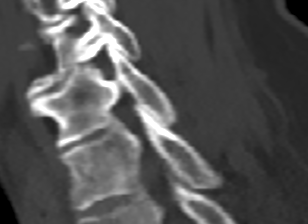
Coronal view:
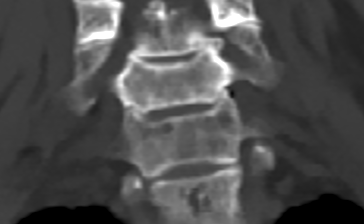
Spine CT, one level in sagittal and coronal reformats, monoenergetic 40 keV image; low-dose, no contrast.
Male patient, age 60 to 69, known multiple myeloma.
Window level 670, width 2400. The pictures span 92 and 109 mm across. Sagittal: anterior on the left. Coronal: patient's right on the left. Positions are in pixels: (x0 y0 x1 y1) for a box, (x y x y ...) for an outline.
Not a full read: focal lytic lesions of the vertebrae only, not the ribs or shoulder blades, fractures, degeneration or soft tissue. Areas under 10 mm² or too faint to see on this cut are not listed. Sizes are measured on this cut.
Cervical and thoracic spine.
The pictures are centered on C7. Also in view: C5, C6, T1 and T2.
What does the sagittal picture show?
0.6 x 0.5 cm focal lytic lesion, at (73 87 89 104).
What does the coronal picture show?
- 0.5 x 0.4 cm focal lytic lesion, at (218 110 232 127).
- 0.8 x 0.3 cm focal lytic lesion, at (189 188 200 214).
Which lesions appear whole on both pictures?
The lesion at (73 87 89 104) (sagittal) is the one at (218 110 232 127) (coronal): 5 mm front to back, 4 mm side to side, 5 mm tall.